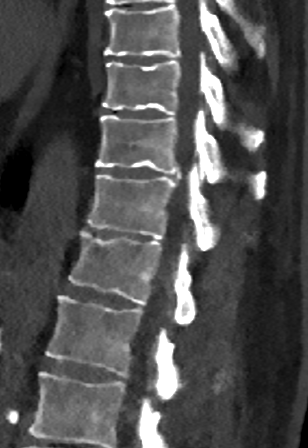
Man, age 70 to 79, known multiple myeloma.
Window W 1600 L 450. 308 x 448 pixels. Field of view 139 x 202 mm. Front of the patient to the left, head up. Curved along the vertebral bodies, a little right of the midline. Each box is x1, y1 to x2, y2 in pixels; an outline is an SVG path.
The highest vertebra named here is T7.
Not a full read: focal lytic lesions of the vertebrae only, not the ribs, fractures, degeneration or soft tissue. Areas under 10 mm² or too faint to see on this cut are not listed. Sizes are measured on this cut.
Spine CT, sagittal reformat, 40 keV virtual monoenergetic image; low-dose technique without contrast.
Vertebrae in view: T7 to L2.
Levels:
T7: x1=106 y1=0 x2=261 y2=49
T8: x1=105 y1=0 x2=233 y2=66
T9: x1=102 y1=54 x2=263 y2=150
T10: x1=95 y1=110 x2=265 y2=198
T11: x1=87 y1=166 x2=214 y2=250
T12: x1=69 y1=232 x2=196 y2=324
L1: x1=47 y1=297 x2=178 y2=398
L2: x1=30 y1=373 x2=163 y2=447
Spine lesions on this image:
[{"label": "focal osteolytic lesion", "size": "4 x 3 mm", "location": "x1=93 y1=247 x2=101 y2=254"}]